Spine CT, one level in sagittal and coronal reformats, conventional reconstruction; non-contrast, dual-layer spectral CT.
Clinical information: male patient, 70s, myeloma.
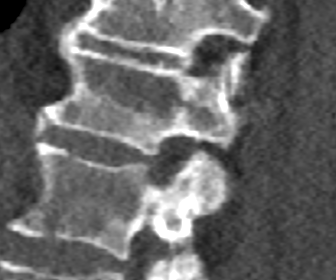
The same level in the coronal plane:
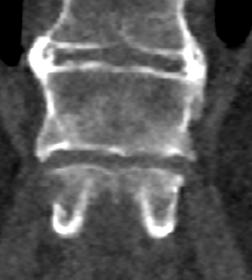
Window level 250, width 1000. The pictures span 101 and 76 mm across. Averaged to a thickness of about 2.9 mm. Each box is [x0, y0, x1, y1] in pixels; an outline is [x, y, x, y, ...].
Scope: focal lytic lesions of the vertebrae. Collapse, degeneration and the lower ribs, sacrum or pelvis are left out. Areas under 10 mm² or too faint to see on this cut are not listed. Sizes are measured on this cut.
The pictures show the thoracic and lumbar spine.
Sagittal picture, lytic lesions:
Osteolytic lesion, 19 by 12 mm, at [118, 70, 178, 118]; about 70 HU inside.
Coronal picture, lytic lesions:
Partly shown osteolytic lesion, at [70, 0, 166, 15]; about 50 HU inside. Osteolytic lesion, 12 by 10 mm, at [60, 72, 99, 111]; about 60 HU inside.
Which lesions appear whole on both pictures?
The lesion at [118, 70, 178, 118] (sagittal) is the one at [60, 72, 99, 111] (coronal): 18 mm front to back, 12 mm side to side, 14 mm tall.